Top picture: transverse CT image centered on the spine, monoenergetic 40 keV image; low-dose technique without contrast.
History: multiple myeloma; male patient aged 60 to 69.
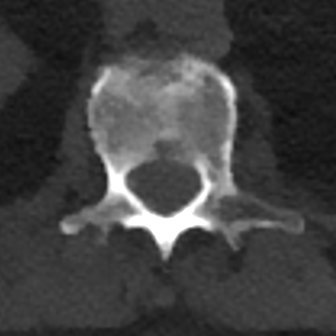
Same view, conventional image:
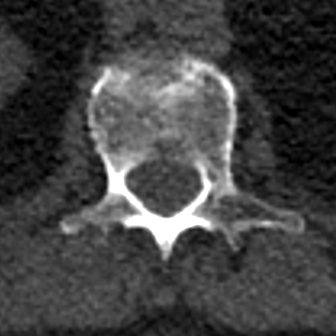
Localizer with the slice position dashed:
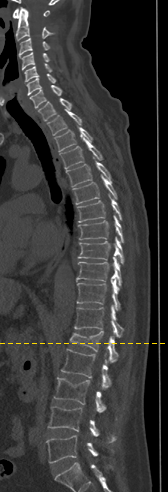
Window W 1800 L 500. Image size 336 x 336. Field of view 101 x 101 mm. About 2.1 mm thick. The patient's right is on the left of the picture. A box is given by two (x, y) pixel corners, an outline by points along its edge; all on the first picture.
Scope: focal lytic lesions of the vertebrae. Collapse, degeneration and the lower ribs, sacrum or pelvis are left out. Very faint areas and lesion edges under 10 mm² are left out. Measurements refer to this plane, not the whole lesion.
This is L1.
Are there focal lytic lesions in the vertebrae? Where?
Osteolytic lesion, 10 x 6 mm, at (154, 141)-(184, 162).
Total: one osteolytic lesion.